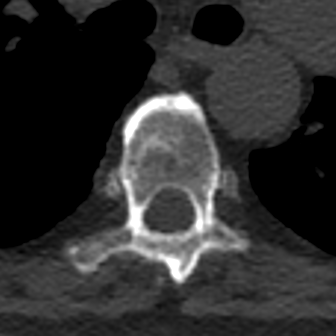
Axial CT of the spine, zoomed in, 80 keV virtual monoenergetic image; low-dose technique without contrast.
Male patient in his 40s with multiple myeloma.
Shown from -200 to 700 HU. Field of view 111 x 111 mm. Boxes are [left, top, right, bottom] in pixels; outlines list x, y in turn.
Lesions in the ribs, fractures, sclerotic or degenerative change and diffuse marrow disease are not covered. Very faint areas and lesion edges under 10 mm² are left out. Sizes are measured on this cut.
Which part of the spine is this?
Region: thoracic spine.
The vertebra's cross-section is at [70, 97, 248, 279].
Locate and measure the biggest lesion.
No lytic lesion was outlined on this cut.